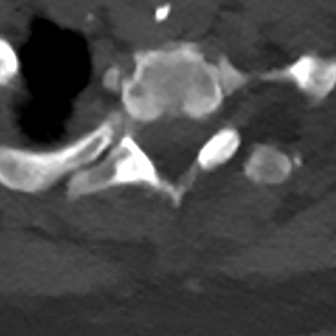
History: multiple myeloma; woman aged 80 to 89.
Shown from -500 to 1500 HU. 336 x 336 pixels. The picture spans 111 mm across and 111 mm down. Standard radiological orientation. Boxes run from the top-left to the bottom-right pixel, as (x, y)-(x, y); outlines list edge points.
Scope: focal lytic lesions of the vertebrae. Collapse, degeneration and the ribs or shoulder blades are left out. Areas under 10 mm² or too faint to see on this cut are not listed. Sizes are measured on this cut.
Spine CT, axial close-up, 40 keV virtual monoenergetic image; non-contrast, dual-layer spectral CT.
Thoracic spine.
The slice cuts parts of T1 and T2.
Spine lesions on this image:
No focal lytic lesion is marked on this image.